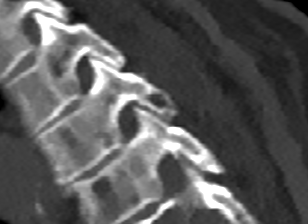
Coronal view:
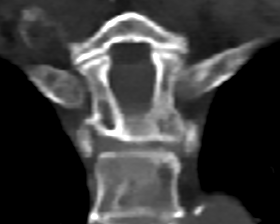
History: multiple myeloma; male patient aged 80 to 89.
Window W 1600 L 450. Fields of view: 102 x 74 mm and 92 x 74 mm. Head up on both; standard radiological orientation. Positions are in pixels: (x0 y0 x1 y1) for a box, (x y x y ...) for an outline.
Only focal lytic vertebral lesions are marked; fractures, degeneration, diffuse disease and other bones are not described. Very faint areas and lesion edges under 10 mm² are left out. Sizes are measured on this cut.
Spine CT, one level in sagittal and coronal reformats, 40 keV virtual monoenergetic image; low-dose, no contrast.
Thoracic spine.
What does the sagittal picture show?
| Finding | Size | Location |
|---|---|---|
| focal osteolytic lesion | 7 mm | (50 58 62 77) |
| focal osteolytic lesion | 8 mm | (59 127 76 146) |
| focal osteolytic lesion | 6 mm | (95 130 111 146) |
| focal osteolytic lesion | 10 mm | (92 176 114 204) |
| focal osteolytic lesion | partly shown | (153 207 182 223) |
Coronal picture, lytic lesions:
| Label | Size on this cut | Position |
|---|---|---|
| focal osteolytic lesion | 10 mm | (97 101 114 128) |
| focal osteolytic lesion | 8 mm | (157 119 178 133) |
| focal osteolytic lesion | 9 mm | (157 164 170 191) |
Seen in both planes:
Sagittal (95 130 111 146) matches coronal (157 119 178 133).
The lesion at (92 176 114 204) (sagittal) is the one at (157 164 170 191) (coronal).